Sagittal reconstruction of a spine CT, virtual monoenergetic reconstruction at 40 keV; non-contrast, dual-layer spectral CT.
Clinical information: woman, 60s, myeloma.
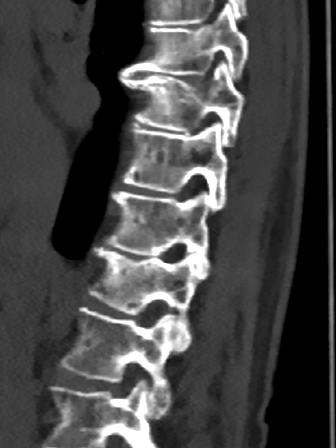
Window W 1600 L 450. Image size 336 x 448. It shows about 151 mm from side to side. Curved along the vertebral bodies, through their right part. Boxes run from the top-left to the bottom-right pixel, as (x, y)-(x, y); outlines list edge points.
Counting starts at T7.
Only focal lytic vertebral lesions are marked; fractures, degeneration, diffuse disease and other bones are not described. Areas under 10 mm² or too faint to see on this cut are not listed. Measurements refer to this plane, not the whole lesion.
The image shows T7 to L2.
Levels:
T7: (152, 0)-(245, 24); T8: (124, 5)-(248, 77); T9: (121, 64)-(243, 144); T10: (123, 125)-(226, 210); T11: (106, 193)-(208, 278); T12: (88, 249)-(195, 351); L1: (62, 308)-(174, 418); L2: (42, 381)-(156, 447)
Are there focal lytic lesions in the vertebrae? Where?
Osteolytic lesion, 7 x 3 mm, at (184, 64)-(197, 70). Osteolytic lesion, 9 x 7 mm, at (181, 109)-(197, 126). Osteolytic lesion, 20 x 11 mm, outline (173, 142) (178, 143) (180, 146) (180, 154) (184, 157) (189, 157) (193, 153) (204, 155) (208, 152) (211, 154) (211, 157) (204, 165) (190, 162) (186, 166) (170, 166) (168, 162) (171, 157) (170, 152). 8 x 5 mm osteolytic lesion, at (143, 276)-(154, 291). 17 x 12 mm osteolytic lesion, outline (92, 399) (95, 400) (93, 406) (94, 410) (100, 410) (101, 427) (93, 430) (89, 427) (72, 429) (69, 426) (70, 423) (75, 421) (79, 416) (85, 414) (87, 402).
In all, five osteolytic lesions on this image. Largest: 20 x 11 mm.